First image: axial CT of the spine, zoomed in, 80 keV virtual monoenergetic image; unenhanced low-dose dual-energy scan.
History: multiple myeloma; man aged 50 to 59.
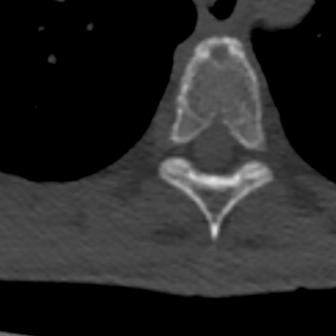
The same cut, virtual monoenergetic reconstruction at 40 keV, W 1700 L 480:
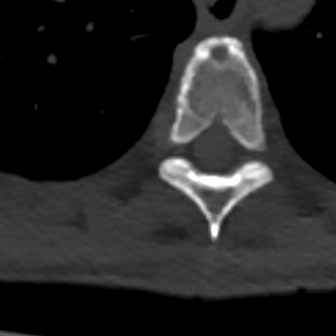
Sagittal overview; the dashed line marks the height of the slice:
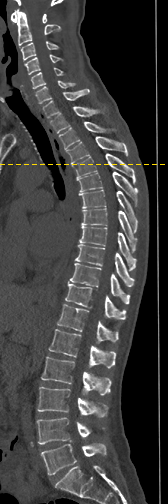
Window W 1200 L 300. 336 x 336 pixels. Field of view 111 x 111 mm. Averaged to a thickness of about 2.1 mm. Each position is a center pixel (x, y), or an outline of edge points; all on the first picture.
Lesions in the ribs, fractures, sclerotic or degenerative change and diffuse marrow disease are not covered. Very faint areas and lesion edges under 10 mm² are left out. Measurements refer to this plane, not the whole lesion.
The slice passes through T4.
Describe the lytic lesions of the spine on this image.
Osteolytic lesion, 5 x 4 mm, at center (218, 53).
In all, one osteolytic lesion on this image.